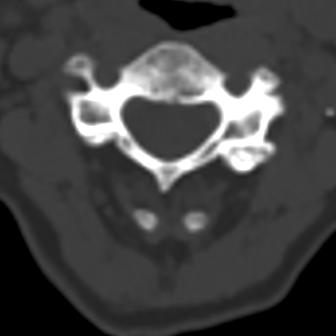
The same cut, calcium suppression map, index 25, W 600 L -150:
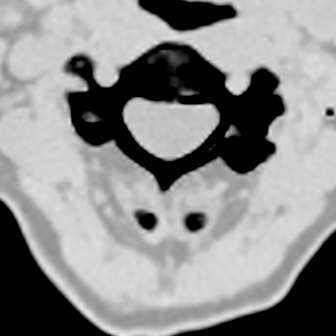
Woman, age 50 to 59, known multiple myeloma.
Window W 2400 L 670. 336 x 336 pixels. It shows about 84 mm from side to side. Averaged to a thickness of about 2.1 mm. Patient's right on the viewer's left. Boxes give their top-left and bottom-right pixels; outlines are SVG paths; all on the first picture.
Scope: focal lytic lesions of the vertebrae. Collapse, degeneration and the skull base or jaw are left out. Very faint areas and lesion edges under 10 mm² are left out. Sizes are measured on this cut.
First image: axial CT of the spine, zoomed in, virtual monoenergetic reconstruction at 40 keV; low-dose, no contrast.
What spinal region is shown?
The slice lies in the cervical spine.
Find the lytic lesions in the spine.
No lytic lesion is recorded on this cut.